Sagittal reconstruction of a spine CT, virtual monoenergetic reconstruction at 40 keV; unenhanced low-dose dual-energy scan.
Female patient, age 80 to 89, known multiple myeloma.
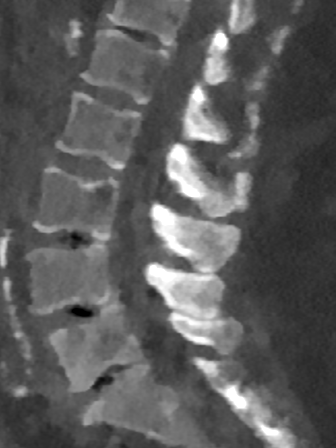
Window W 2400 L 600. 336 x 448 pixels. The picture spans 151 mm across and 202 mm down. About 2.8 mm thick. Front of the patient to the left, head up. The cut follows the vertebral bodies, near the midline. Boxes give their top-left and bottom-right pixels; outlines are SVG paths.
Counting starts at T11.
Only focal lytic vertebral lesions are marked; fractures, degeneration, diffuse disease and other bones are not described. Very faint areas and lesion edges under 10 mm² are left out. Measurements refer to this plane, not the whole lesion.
Vertebrae in view: T11 to L5.
Levels:
T11: x1=228 y1=0 x2=287 y2=51; T12: x1=107 y1=0 x2=267 y2=87; L1: x1=81 y1=30 x2=258 y2=155; L2: x1=55 y1=93 x2=248 y2=215; L3: x1=33 y1=168 x2=240 y2=272; L4: x1=26 y1=244 x2=223 y2=319; L5: x1=51 y1=304 x2=240 y2=389
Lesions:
12 x 7 mm focal lytic lesion, at x1=92 y1=188 x2=110 y2=210.
Total: one focal lytic lesion.